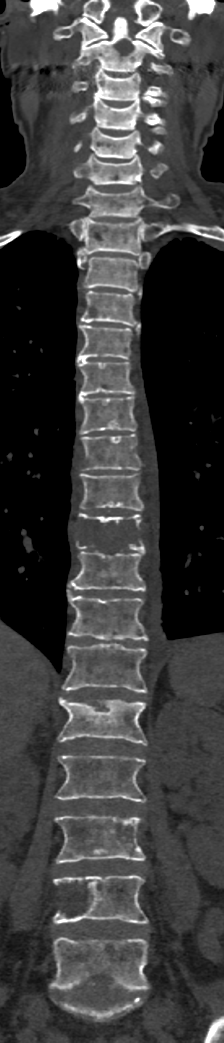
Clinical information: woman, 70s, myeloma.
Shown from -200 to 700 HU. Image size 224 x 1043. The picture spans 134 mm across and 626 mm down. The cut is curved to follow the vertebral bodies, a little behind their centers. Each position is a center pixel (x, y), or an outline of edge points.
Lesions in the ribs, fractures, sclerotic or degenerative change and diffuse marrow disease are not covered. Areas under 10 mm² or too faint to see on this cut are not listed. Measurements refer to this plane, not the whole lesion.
Coronal CT reformat of the spine, conventional image; unenhanced low-dose dual-energy scan.
Vertebrae in view: C1 to L5.
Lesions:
12 mm focal osteolytic lesion, at center (123, 47). 11 mm focal osteolytic lesion, at center (98, 233). Focal osteolytic lesion, 7 mm, at center (93, 310). 5 mm focal osteolytic lesion, at center (92, 346). 4 mm focal osteolytic lesion, at center (86, 463). 5 mm focal osteolytic lesion, at center (90, 505). Focal osteolytic lesion, 8 mm, at center (95, 487). 36 mm focal osteolytic lesion, outline (86, 519) (98, 520) (104, 526) (110, 521) (117, 524) (123, 520) (131, 519) (135, 522) (137, 529) (138, 544) (130, 543) (125, 547) (111, 543) (80, 545) (79, 541) (84, 537) (82, 530). 10 mm focal osteolytic lesion, at center (97, 562). 6 mm focal osteolytic lesion, at center (110, 581). Focal osteolytic lesion, 7 mm, at center (128, 616). 4 mm focal osteolytic lesion, at center (139, 632). Focal osteolytic lesion, 11 mm, at center (126, 663). Focal osteolytic lesion, 8 mm, at center (127, 720). Focal osteolytic lesion, 11 mm, at center (124, 830). Focal osteolytic lesion, 25 mm, outline (74, 881) (80, 884) (87, 881) (86, 887) (89, 890) (88, 894) (91, 896) (87, 900) (89, 903) (88, 907) (83, 913) (75, 916) (67, 916) (62, 912) (62, 910) (66, 907) (69, 898) (69, 888) (66, 884). 16 mm focal osteolytic lesion, at center (76, 956). Focal osteolytic lesion, 18 mm, at center (98, 978). 21 mm focal osteolytic lesion, at center (124, 956).
Summary: 19 focal osteolytic lesions. The largest measures 36 mm.